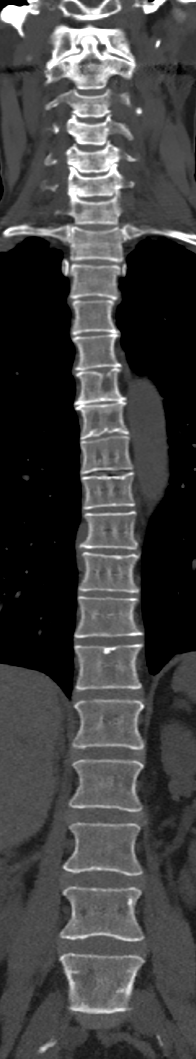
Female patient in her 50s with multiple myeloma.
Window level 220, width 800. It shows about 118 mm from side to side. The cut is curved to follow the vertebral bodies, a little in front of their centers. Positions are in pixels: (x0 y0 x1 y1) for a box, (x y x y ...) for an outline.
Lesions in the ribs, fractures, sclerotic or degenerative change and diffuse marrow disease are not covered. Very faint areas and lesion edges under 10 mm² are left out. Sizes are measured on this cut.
Coronal CT reformat of the spine, 80 keV virtual monoenergetic image; low-dose, no contrast.
Vertebrae in view: C1 to L5.
Recorded lesions:
Focal osteolytic lesion, 5 by 3 mm, at (76 203 81 211).
Focal osteolytic lesion, 9 by 6 mm, at (101 377 111 391).
Focal osteolytic lesion, 10 by 4 mm, at (91 412 98 427).
Focal osteolytic lesion, 7 by 5 mm, at (107 411 116 421).
Focal osteolytic lesion, 6 by 3 mm, at (96 450 100 459).
Focal osteolytic lesion, 4 by 3 mm, at (109 452 113 457).
Focal osteolytic lesion, 10 by 5 mm, at (101 482 108 497).
Focal osteolytic lesion, 9 by 4 mm, at (114 480 120 493).
Focal osteolytic lesion, 7 by 4 mm, at (104 522 111 533).
Focal osteolytic lesion, 8 by 4 mm, at (118 520 124 532).
Focal osteolytic lesion, 6 by 4 mm, seen as 2 separate areas, of which the first was measured, (99 568 105 576) and (112 569 117 580).
Focal osteolytic lesion, 12 by 7 mm, at (98 609 110 626).
Focal osteolytic lesion, 13 by 7 mm, at (103 711 117 731).
Focal osteolytic lesion, 11 by 8 mm, at (114 775 132 788).
Focal osteolytic lesion, 13 by 9 mm, at (72 969 92 985).